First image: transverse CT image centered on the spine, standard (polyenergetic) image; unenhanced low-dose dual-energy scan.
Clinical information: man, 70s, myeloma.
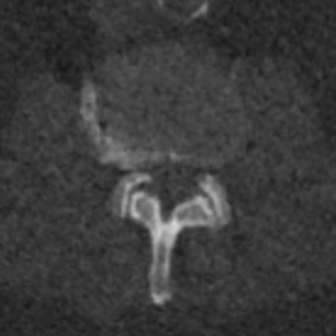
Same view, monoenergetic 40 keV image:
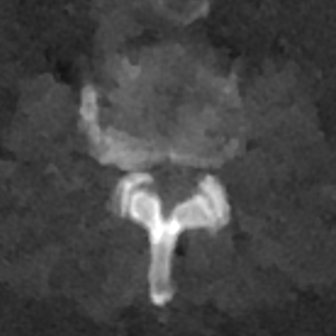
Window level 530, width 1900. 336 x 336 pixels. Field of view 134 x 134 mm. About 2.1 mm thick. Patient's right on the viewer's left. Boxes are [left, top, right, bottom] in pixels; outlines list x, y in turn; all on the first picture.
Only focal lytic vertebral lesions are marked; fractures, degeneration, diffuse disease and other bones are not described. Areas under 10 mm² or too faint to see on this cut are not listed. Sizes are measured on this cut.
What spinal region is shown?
The slice lies in the lumbar spine.
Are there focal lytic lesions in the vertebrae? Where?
No focal lytic lesion is marked on this image.